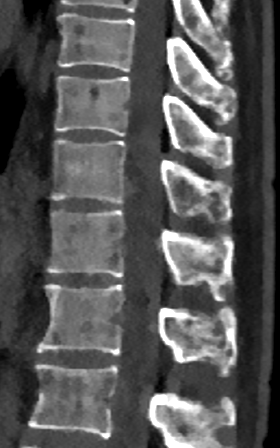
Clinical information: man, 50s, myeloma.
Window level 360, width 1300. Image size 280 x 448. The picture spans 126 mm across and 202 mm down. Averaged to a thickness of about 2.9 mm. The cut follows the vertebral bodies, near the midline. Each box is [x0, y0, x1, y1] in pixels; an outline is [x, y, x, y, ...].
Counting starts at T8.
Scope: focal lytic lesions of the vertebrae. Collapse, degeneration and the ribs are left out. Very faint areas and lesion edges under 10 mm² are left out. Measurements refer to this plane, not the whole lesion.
Sagittal reconstruction of a spine CT, 40 keV virtual monoenergetic image; low-dose technique without contrast.
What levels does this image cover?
The image shows T8 to L2.
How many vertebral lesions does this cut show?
Six osteolytic lesions.
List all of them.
- Osteolytic lesion, 6 x 4 mm, at [74, 25, 84, 34].
- Osteolytic lesion, 9 x 4 mm, at [109, 251, 118, 269].
- Osteolytic lesion, 5 x 3 mm, at [52, 332, 60, 342].
- Osteolytic lesion, 8 x 5 mm, at [41, 370, 53, 386].
- Osteolytic lesion, 12 x 5 mm, at [95, 377, 112, 398].
- Osteolytic lesion, 9 x 8 mm, at [215, 428, 231, 445].